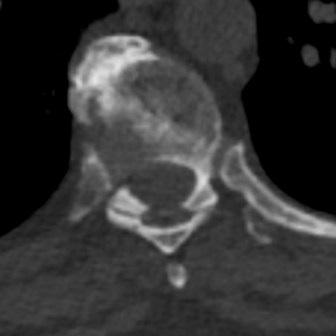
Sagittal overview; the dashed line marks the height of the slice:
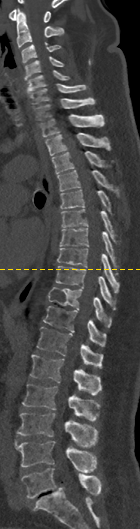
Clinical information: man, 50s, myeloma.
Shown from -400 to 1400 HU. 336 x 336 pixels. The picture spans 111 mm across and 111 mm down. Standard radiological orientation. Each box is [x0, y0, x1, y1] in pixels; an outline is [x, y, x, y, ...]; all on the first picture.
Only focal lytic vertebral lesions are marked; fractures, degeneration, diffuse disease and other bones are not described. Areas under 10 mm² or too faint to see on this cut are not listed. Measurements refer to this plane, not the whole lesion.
Top picture: axial CT of the spine, zoomed in, conventional reconstruction; unenhanced low-dose dual-energy scan.
The slice cuts parts of T7, T8 and T9.
The vertebra's cross-section is at [71, 33, 266, 241].
Recorded lesions:
- 12 mm lytic lesion, in 2 parts (size of the first), [136, 75, 172, 89] and [177, 78, 185, 91].